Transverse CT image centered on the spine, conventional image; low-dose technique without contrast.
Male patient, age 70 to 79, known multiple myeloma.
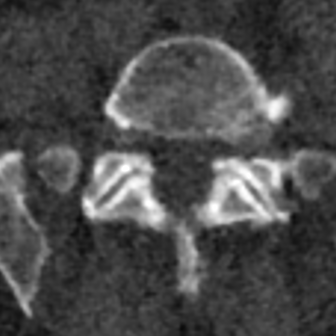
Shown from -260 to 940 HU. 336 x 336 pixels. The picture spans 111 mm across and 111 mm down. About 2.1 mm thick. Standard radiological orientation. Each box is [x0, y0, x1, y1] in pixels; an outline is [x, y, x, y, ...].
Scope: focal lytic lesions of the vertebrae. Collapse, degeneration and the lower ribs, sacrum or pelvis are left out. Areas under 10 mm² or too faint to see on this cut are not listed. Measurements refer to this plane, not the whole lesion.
The slice lies in the lumbar spine.
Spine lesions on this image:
No lytic lesion is recorded on this cut.